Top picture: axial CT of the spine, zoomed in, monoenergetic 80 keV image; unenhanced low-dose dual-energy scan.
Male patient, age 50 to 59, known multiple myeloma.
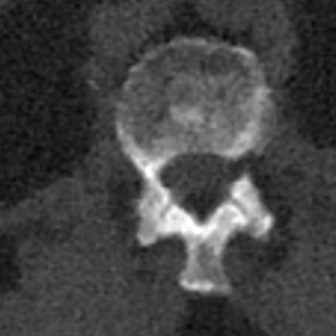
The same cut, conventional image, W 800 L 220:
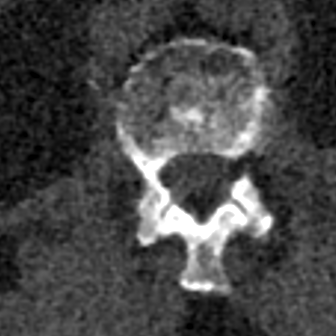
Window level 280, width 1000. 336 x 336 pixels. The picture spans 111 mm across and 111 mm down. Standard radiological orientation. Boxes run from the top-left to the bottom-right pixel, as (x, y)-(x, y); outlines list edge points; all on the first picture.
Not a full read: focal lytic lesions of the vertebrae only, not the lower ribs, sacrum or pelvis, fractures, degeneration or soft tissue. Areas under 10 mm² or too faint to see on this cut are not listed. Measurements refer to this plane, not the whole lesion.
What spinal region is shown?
Region: thoracic and lumbar spine.
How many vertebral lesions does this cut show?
Two osteolytic lesions.
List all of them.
18 by 9 mm osteolytic lesion, at (196, 48)-(248, 76).
4 by 3 mm osteolytic lesion, at (217, 87)-(225, 100).